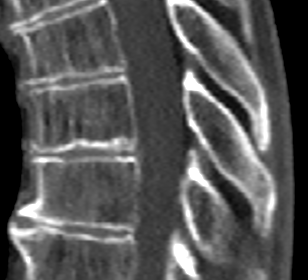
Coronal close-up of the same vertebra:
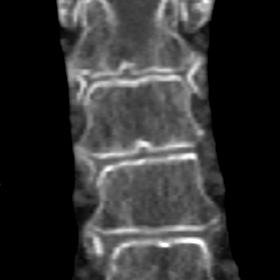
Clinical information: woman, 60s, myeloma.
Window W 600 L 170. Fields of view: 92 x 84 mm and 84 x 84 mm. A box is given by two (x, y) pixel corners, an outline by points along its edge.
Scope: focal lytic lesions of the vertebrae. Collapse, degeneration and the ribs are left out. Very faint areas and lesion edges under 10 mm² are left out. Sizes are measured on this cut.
Two enlarged CT reformats of a vertebra, sagittal then coronal, 120 keV virtual monoenergetic image; non-contrast, dual-layer spectral CT.
The pictures show the thoracic spine.
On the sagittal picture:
- Lytic lesion, 8 x 6 mm, outline (69, 29) (79, 30) (85, 39) (78, 43) (73, 55) (69, 54) (69, 38) (66, 34).
- Lytic lesion, 12 x 4 mm, outline (104, 13) (107, 14) (107, 18) (101, 22) (104, 32) (110, 36) (113, 43) (111, 51) (102, 45) (95, 26) (96, 16).
- Lytic lesion, 14 x 8 mm, outline (58, 100) (68, 112) (68, 134) (65, 142) (56, 142) (62, 125) (55, 123) (52, 125) (52, 139) (47, 143) (46, 128) (42, 125) (43, 114) (51, 111).
- Lytic lesion, 8 x 6 mm, outline (116, 84) (123, 85) (126, 103) (122, 107) (109, 107) (108, 94) (116, 89) (113, 85).
- Lytic lesion, 8 x 6 mm, seen as 2 separate areas, of which the first was measured, outline (74, 186) (81, 190) (81, 195) (69, 201) (65, 205) (68, 211) (64, 210) (56, 202) (56, 194) (70, 192) and (62, 170)-(81, 184).
- Lytic lesion, 6 x 5 mm, at (102, 204)-(119, 223).
- Lytic lesion, partly visible, seen as 2 separate areas, outline (89, 259) (96, 262) (108, 260) (108, 275) (102, 279) (95, 279) and (75, 268)-(87, 279).
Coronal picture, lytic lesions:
Lytic lesion, 11 x 7 mm, outline (147, 85) (157, 96) (154, 107) (128, 109) (123, 103) (126, 96) (123, 88).
Lytic lesion, 5 x 4 mm, at (103, 214)-(115, 228).
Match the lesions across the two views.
The lesion at (108, 84)-(127, 107) (sagittal) is the one at (123, 85)-(157, 110) (coronal): 6 mm front to back, 10 mm side to side, 8 mm tall.